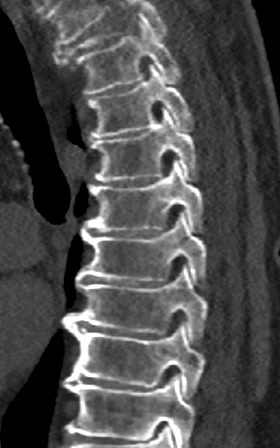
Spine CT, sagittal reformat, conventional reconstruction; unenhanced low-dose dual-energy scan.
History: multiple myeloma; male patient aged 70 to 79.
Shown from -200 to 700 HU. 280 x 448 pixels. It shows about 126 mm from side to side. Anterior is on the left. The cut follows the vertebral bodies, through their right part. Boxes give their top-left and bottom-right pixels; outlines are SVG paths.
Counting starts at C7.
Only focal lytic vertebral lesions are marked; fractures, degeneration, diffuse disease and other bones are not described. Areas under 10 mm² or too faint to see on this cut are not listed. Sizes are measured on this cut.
Vertebrae in view: C7 to T11.
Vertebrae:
C7: x1=32 y1=0 x2=50 y2=11; T1: x1=46 y1=0 x2=129 y2=44; T2: x1=54 y1=0 x2=166 y2=63; T3: x1=76 y1=25 x2=181 y2=94; T4: x1=89 y1=66 x2=192 y2=137; T5: x1=93 y1=110 x2=196 y2=181; T6: x1=87 y1=161 x2=202 y2=231; T7: x1=80 y1=215 x2=205 y2=281; T8: x1=64 y1=268 x2=206 y2=340; T9: x1=65 y1=321 x2=203 y2=397; T10: x1=65 y1=376 x2=194 y2=447; T11: x1=69 y1=428 x2=173 y2=447
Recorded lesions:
14 x 8 mm osteolytic lesion, outline M127 144H138L140 146V165L131 172L126 170L123 163V154Z. Osteolytic lesion, 11 x 6 mm, at x1=91 y1=397 x2=114 y2=412.
Summary: two osteolytic lesions. Largest: 14 x 8 mm.